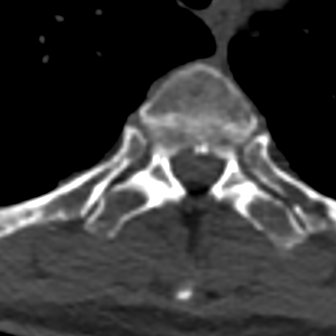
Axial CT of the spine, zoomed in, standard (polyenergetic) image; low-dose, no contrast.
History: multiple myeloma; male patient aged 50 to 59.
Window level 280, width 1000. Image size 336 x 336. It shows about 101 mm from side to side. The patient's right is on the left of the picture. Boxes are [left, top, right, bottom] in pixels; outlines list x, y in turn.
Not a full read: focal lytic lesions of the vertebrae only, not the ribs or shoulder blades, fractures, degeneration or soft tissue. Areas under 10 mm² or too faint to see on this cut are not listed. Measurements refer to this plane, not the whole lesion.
The slice lies in the thoracic spine.
Recorded lesions:
| Label | Size on this cut | Position |
|---|---|---|
| osteolytic lesion | 4 x 3 mm | [190, 84, 203, 96] |